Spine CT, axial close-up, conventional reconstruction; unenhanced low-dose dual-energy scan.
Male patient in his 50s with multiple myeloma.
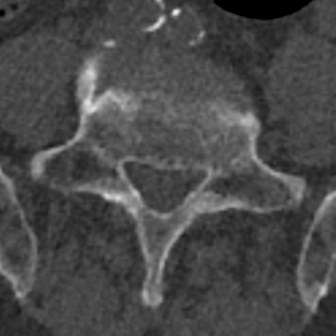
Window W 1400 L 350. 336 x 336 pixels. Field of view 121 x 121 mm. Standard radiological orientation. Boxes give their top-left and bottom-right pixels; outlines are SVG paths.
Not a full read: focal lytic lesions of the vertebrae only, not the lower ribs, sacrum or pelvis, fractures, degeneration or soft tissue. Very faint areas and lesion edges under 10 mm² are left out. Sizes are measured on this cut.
Region: lumbar spine.
Recorded lesions:
[{"label": "lytic lesion", "size": "10 mm", "location": "seen as 2 separate areas, of which the first was measured, x1=45 y1=153 x2=66 y2=178 and x1=72 y1=152 x2=82 y2=179", "density": "mean about -40 HU"}]